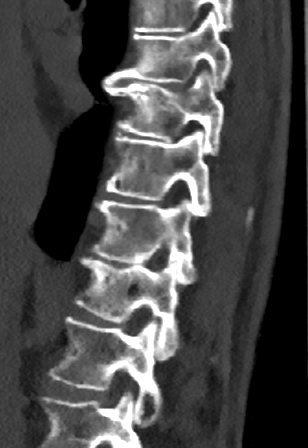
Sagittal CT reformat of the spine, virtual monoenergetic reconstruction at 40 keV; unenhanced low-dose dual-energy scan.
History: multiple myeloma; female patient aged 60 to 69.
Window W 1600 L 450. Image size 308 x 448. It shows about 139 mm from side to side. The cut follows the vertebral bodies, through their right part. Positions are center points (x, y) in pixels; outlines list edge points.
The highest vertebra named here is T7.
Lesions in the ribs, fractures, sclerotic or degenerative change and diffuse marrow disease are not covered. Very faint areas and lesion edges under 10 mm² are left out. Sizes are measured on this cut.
Levels shown: T7 to L2.
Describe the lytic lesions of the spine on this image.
Focal lytic lesion, 0.8 x 0.4 cm, at center (172, 71). Focal lytic lesion, 0.9 x 0.5 cm, at center (171, 125). 0.6 x 0.2 cm focal lytic lesion, at center (182, 164). Focal lytic lesion, 0.8 x 0.6 cm, at center (134, 290). 1.2 x 0.8 cm focal lytic lesion, at center (104, 350). Focal lytic lesion, 0.9 x 0.7 cm, at center (81, 430).
Summary: six focal lytic lesions. Largest: 1.2 x 0.8 cm.